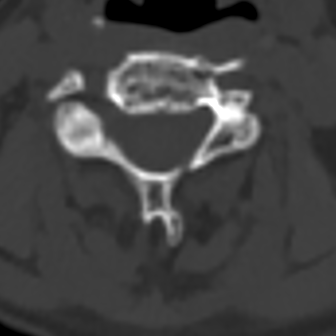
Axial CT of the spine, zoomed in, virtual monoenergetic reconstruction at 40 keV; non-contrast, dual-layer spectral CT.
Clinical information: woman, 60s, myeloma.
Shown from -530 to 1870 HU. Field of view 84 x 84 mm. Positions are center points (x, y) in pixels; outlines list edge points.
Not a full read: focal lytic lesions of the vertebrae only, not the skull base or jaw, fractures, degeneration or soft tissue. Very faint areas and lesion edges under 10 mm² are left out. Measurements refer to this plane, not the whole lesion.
Cervical spine.
Levels in the slice: C4 and C5.
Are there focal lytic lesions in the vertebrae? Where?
Lytic lesion, 17 by 4 mm, outline (133, 83) (141, 83) (149, 90) (160, 86) (189, 90) (195, 97) (191, 101) (173, 101) (169, 95) (141, 97) (128, 92).
Total: one lytic lesion.